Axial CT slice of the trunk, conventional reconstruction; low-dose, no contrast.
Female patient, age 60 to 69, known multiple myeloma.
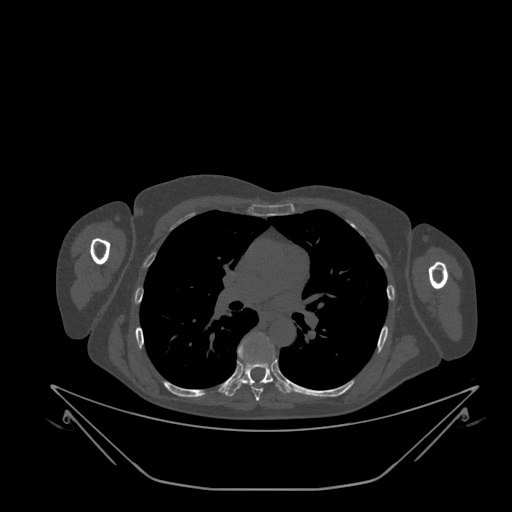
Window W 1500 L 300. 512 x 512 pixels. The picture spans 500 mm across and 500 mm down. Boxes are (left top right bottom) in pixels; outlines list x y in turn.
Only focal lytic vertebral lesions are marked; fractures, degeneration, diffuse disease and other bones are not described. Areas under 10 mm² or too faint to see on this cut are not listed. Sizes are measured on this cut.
Thoracic spine.
The slice cuts parts of T7 and T8.
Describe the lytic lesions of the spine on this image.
No lytic lesion was outlined on this cut.